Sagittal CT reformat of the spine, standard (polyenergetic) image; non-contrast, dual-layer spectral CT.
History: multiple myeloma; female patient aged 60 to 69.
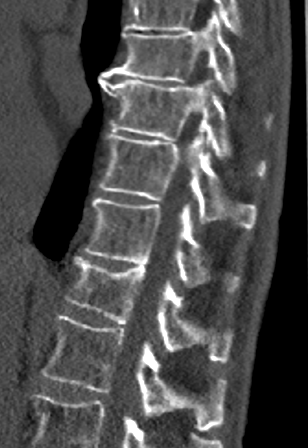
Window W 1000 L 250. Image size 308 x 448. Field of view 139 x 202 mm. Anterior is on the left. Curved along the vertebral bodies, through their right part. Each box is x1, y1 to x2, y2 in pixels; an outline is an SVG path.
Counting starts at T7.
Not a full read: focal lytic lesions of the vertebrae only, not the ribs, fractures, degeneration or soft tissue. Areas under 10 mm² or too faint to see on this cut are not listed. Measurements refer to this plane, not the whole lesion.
The image shows T7 to L2.
Levels:
T7: x1=129 y1=0 x2=240 y2=33; T8: x1=102 y1=16 x2=271 y2=122; T9: x1=100 y1=76 x2=264 y2=176; T10: x1=100 y1=134 x2=255 y2=228; T11: x1=84 y1=198 x2=237 y2=289; T12: x1=67 y1=258 x2=229 y2=360; L1: x1=43 y1=315 x2=226 y2=430; L2: x1=29 y1=395 x2=222 y2=447
Lesions:
13 by 8 mm focal osteolytic lesion, at x1=46 y1=407 x2=64 y2=433; attenuation near -40 HU.
In all, one focal osteolytic lesion on this image.